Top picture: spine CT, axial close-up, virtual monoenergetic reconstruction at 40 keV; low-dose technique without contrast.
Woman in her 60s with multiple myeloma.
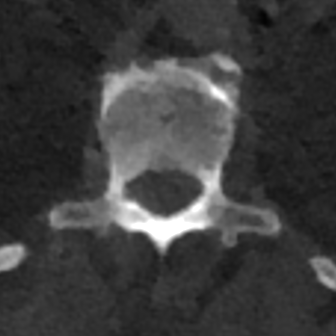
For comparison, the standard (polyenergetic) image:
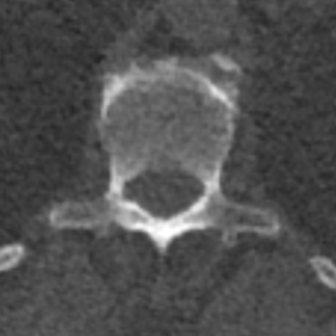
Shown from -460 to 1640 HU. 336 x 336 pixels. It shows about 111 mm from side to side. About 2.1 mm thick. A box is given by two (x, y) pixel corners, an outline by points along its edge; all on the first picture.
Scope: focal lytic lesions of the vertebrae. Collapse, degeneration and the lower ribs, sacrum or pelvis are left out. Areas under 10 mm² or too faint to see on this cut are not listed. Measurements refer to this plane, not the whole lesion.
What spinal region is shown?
Region: lumbar spine.
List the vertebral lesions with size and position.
No lytic lesion was outlined on this cut.